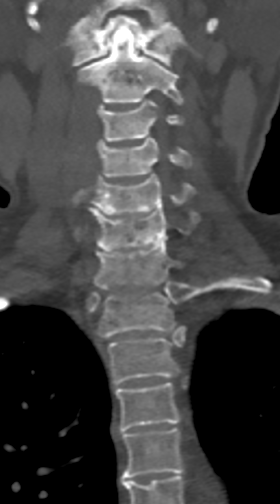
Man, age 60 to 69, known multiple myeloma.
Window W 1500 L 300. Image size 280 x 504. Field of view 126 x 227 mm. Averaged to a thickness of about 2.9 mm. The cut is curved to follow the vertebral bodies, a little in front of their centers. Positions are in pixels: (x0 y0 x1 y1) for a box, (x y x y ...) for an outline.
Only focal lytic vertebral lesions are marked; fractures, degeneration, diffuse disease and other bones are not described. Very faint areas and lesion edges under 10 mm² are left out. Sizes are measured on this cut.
Coronal reconstruction of a spine CT, conventional image; low-dose technique without contrast.
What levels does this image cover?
The image shows C1 to T5.
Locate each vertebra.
C1: (68 16 182 65)
C2: (79 25 182 102)
C3: (97 100 182 141)
C4: (96 138 191 177)
C5: (73 174 195 214)
C6: (75 207 199 250)
C7: (94 240 181 288)
T1: (97 293 175 336)
T2: (107 338 178 383)
T3: (116 383 180 430)
T4: (123 428 182 477)
T5: (123 476 184 503)
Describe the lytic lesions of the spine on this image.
- 9 x 6 mm focal lytic lesion, at (133 439 145 458).
- Partly shown focal lytic lesion, at (136 490 147 503).